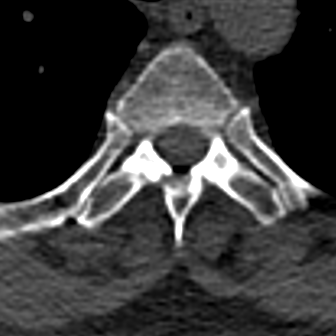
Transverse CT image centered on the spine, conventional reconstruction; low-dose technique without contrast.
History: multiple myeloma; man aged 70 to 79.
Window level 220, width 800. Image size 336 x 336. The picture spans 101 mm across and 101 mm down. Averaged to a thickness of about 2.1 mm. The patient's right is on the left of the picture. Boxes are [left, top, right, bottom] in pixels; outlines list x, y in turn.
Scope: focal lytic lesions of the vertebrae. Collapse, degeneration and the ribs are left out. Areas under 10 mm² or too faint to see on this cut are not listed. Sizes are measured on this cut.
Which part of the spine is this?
Thoracic spine.
Levels in the slice: T4 and T5.
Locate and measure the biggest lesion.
No focal lytic lesion is marked on this image.